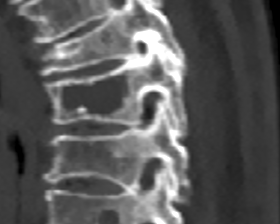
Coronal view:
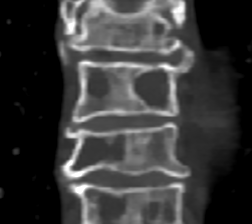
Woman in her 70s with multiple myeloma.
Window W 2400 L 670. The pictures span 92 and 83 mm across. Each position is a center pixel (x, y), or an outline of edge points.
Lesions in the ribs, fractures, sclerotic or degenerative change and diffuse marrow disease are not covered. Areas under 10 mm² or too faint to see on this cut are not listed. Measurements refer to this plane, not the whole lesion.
Two enlarged CT reformats of a vertebra, sagittal then coronal, 40 keV virtual monoenergetic image; low-dose, no contrast.
Thoracic spine.
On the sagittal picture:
[{"label": "lytic lesion", "size": "22 x 12 mm", "location": "center (95, 95)"},
{"label": "lytic lesion", "size": "15 x 8 mm", "location": "center (88, 153)"},
{"label": "lytic lesion", "size": "partly visible", "location": "center (108, 216)"}]
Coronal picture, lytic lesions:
[{"label": "lytic lesion", "size": "14 x 10 mm", "location": "seen as 2 separate areas, of which the first was measured, center (150, 88) and center (97, 82)"},
{"label": "lytic lesion", "size": "20 x 10 mm", "location": "center (99, 152)"},
{"label": "lytic lesion", "size": "9 x 4 mm", "location": "center (156, 146)"},
{"label": "lytic lesion", "size": "partly visible", "location": "center (105, 206)"},
{"label": "lytic lesion", "size": "partly visible", "location": "center (159, 211)"}]
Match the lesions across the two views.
The lesion at center (88, 153) (sagittal) is the one at center (156, 146) (coronal): 15 mm front to back, 4 mm side to side, 9 mm tall.